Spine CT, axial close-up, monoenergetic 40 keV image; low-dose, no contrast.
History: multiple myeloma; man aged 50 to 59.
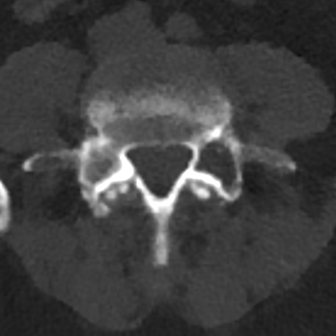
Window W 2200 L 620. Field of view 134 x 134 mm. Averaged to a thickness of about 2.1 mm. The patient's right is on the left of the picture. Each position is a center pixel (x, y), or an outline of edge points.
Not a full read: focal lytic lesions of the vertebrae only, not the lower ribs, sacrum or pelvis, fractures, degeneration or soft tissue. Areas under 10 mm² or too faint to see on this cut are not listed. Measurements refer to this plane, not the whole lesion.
Region: lumbar spine.
The slice cuts parts of L4 and L5.
Findings:
Lytic lesion, 19 x 13 mm, outline (211, 142) (218, 142) (220, 146) (216, 149) (220, 152) (224, 148) (229, 160) (232, 162) (233, 177) (230, 185) (224, 183) (219, 176) (198, 167) (203, 150).